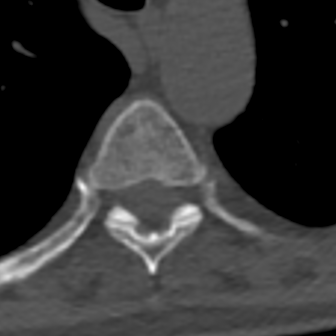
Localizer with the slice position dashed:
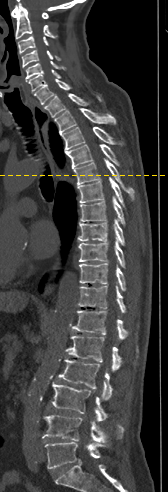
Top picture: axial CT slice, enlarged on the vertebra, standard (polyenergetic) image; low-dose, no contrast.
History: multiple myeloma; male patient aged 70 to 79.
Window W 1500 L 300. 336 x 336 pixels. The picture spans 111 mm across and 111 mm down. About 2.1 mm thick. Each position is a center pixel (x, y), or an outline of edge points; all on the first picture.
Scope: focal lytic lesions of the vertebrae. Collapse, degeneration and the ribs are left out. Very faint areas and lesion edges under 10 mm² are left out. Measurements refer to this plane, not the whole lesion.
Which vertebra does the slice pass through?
Levels in the slice: T5 and T6.
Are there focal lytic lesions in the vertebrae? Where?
- 6 by 3 mm lytic lesion, at center (126, 131).